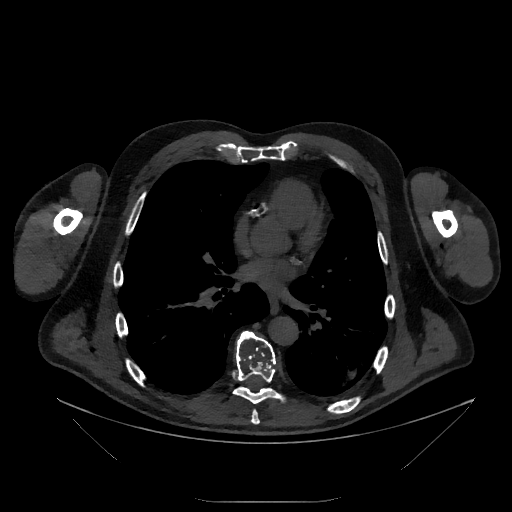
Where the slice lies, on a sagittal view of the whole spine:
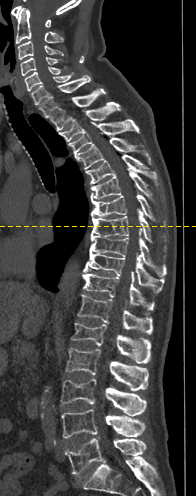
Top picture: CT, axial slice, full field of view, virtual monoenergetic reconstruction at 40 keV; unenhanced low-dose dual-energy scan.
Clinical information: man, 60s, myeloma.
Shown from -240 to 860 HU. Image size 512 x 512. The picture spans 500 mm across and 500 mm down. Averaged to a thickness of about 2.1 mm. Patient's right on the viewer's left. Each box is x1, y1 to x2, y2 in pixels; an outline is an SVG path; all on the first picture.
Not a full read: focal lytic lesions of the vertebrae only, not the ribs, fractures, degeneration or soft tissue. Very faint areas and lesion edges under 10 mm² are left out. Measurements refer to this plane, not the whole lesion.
Levels in the slice: T7 and T8.
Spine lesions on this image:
4.4 x 3.4 cm focal lytic lesion, outline M250 338L263 342L264 343L261 345L263 348H269L271 353V358L269 360L274 365V368H271L272 366L267 362L265 363V368L263 370L266 371L269 369L268 371L270 374L268 377L261 371L263 365L262 361H257L255 367H252L250 363L248 367L251 371L247 374H244L240 368V345L244 340Z.
Total: one focal lytic lesion.